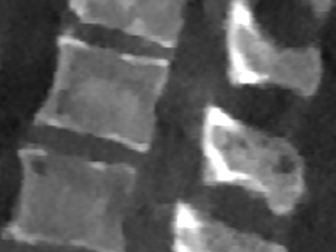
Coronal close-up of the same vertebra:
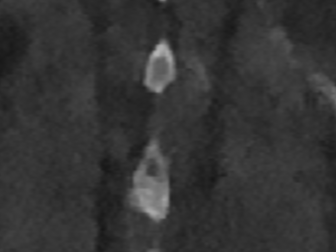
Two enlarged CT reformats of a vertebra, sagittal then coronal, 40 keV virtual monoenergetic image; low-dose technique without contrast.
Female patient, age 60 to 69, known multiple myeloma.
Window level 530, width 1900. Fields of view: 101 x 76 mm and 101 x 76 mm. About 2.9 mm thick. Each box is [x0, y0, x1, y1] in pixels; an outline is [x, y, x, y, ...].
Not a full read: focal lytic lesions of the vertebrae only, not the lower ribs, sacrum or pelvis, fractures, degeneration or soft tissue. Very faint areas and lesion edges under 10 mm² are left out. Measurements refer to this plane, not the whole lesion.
Region: thoracic and lumbar spine.
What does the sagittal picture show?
[{"label": "focal osteolytic lesion", "size": "0.5 x 0.5 cm", "location": "[277, 156, 294, 173]"},
{"label": "focal osteolytic lesion", "size": "0.6 x 0.5 cm", "location": "[31, 160, 48, 176]"}]
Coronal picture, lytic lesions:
[{"label": "focal osteolytic lesion", "size": "0.5 x 0.4 cm", "location": "[146, 159, 158, 175]"}]
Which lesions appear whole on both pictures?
Sagittal [277, 156, 294, 173] matches coronal [146, 159, 158, 175]; AP 5 mm, transverse 4 mm, craniocaudal 5 mm.